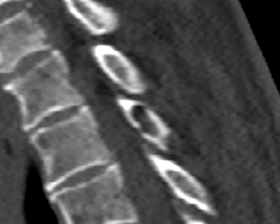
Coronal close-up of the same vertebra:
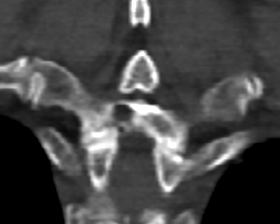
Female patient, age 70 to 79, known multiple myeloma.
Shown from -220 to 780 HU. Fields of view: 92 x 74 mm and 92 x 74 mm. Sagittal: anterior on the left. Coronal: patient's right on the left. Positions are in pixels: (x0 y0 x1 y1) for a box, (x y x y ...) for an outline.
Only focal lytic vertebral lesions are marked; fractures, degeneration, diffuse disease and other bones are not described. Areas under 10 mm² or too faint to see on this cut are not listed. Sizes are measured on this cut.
Spine CT, one level in sagittal and coronal reformats, conventional reconstruction; low-dose technique without contrast.
Cervical and thoracic spine.
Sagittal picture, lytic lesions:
- 10 x 4 mm focal osteolytic lesion, at (133 106 151 132).
- Partly shown focal osteolytic lesion, at (71 215 84 223).
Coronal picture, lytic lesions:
- 8 x 6 mm focal osteolytic lesion, at (113 105 131 127).
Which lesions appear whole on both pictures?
Sagittal (133 106 151 132) matches coronal (113 105 131 127); AP 6 mm, transverse 6 mm, craniocaudal 9 mm.